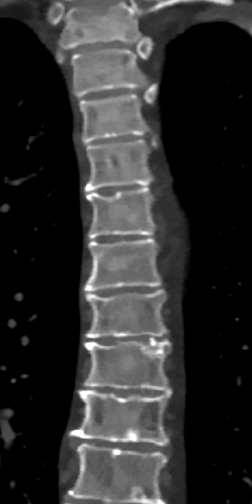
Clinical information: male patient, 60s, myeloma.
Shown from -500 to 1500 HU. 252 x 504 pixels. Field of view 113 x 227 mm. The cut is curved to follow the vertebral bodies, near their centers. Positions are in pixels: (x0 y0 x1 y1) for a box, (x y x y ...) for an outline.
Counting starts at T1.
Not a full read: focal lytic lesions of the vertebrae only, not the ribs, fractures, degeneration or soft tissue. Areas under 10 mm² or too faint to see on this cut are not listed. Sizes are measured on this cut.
Spine CT, coronal reformat, virtual monoenergetic reconstruction at 40 keV; unenhanced low-dose dual-energy scan.
Vertebrae in view: T1 to T10.
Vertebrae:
T1: (59 2 140 47)
T2: (71 50 146 95)
T3: (80 94 148 142)
T4: (85 140 152 190)
T5: (86 188 155 236)
T6: (84 239 159 290)
T7: (86 290 166 337)
T8: (84 341 170 390)
T9: (72 390 168 445)
T10: (68 444 166 503)
Recorded lesions:
| Label | Size on this cut | Position |
|---|---|---|
| osteolytic lesion | 0.4 x 0.3 cm | (111 157 117 165) |
| osteolytic lesion | 0.6 x 0.3 cm | (99 205 106 216) |
| osteolytic lesion | 1.2 x 0.4 cm | (95 398 103 423) |
| osteolytic lesion | 1.3 x 0.8 cm | (138 403 157 426) |
| osteolytic lesion | 1.0 x 0.6 cm | (100 465 112 486) |